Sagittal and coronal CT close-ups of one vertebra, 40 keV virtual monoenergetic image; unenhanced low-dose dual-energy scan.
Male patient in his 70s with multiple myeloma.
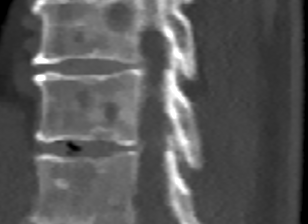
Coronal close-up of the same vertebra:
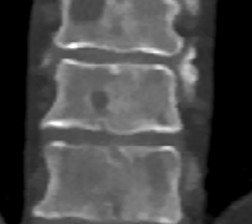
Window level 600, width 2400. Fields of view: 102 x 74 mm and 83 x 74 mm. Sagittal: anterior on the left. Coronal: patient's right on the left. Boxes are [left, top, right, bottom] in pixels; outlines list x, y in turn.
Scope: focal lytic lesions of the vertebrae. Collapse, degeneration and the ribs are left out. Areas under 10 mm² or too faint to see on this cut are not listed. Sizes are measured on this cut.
The pictures show the thoracic spine.
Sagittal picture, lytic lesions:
Lytic lesion, 10 x 9 mm, at [105, 2, 133, 30]. 5 x 3 mm lytic lesion, at [76, 91, 86, 106]. Lytic lesion, 7 x 5 mm, at [104, 101, 118, 121].
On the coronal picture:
Partly visible lytic lesion, at [70, 0, 103, 21]. 8 x 5 mm lytic lesion, at [92, 90, 108, 110].
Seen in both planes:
The lesion at [104, 101, 118, 121] (sagittal) is the one at [92, 90, 108, 110] (coronal): 5 mm front to back, 5 mm side to side, 7 mm tall.